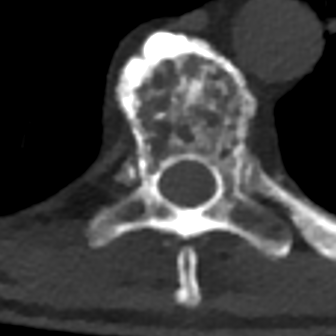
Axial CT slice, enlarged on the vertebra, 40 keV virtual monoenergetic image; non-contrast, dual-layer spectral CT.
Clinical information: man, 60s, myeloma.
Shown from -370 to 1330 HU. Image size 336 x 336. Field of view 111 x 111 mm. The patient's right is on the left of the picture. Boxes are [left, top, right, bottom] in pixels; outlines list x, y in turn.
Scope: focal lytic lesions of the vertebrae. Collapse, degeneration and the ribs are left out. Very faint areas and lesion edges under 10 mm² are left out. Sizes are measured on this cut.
Thoracic spine.
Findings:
Focal lytic lesion, 35 by 26 mm, seen as 3 separate areas, of which the first was measured, outline [167, 60, 173, 63, 176, 84, 170, 89, 167, 108, 155, 112, 153, 120, 165, 120, 174, 125, 189, 114, 191, 107, 196, 107, 216, 113, 221, 121, 209, 127, 205, 118, 199, 118, 189, 128, 193, 137, 190, 141, 184, 141, 176, 133, 169, 133, 169, 154, 155, 165, 149, 142, 155, 133, 142, 126, 139, 117, 142, 100, 137, 89, 149, 83, 157, 72, 164, 71], [210, 89, 229, 107] and [189, 58, 197, 75].